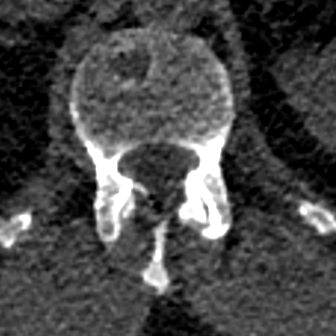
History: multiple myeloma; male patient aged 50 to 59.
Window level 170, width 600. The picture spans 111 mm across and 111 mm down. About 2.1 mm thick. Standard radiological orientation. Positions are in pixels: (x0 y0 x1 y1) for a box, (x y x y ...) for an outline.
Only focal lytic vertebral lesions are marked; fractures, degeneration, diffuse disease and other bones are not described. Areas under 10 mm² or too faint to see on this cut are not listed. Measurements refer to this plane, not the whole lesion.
Transverse CT image centered on the spine, conventional reconstruction; non-contrast, dual-layer spectral CT.
The slice lies in the thoracic and lumbar spine.
Levels in the slice: T12 and L1.
Vertebra: (70 28 234 243).
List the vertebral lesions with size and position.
- Osteolytic lesion, 14 mm, at (108 49 149 81); attenuation near 0 HU.